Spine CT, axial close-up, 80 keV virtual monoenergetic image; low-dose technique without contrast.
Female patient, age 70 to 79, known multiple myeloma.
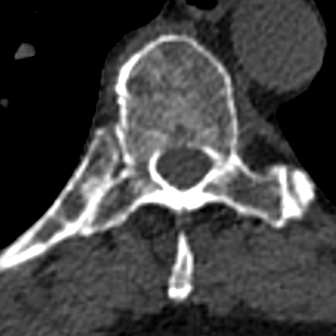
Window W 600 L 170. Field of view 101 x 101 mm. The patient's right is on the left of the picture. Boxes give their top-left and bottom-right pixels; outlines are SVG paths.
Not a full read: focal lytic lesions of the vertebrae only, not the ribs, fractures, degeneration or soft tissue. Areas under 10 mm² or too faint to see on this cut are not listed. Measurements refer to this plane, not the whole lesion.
The slice lies in the thoracic spine.
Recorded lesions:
[{"label": "osteolytic lesion", "size": "8 x 6 mm", "location": "x1=126 y1=76 x2=149 y2=96"},
{"label": "osteolytic lesion", "size": "7 x 5 mm", "location": "x1=163 y1=42 x2=182 y2=58"}]